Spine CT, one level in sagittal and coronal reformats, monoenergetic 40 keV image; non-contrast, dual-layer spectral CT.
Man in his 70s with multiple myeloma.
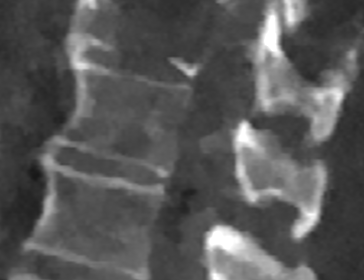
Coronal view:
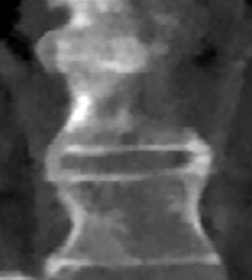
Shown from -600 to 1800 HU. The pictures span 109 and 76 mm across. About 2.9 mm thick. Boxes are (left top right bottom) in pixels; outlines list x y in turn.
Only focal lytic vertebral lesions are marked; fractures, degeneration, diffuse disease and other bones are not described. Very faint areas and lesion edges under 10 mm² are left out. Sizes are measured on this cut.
Region: thoracic and lumbar spine.
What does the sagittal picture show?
Partly shown focal lytic lesion, outline (112 0 213 0 202 7 208 14 209 24 202 53 187 62 180 56 161 56 150 50 154 47 154 34 137 29).
12 x 9 mm focal lytic lesion, at (113 123 149 156).
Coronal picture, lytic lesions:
- 5 x 3 mm focal lytic lesion, at (121 135 136 144).